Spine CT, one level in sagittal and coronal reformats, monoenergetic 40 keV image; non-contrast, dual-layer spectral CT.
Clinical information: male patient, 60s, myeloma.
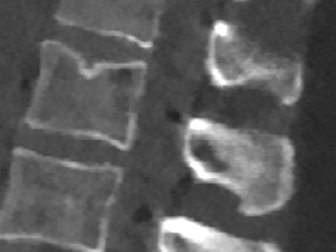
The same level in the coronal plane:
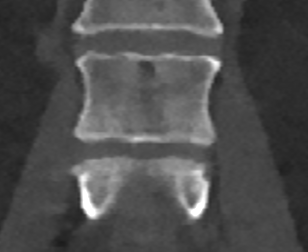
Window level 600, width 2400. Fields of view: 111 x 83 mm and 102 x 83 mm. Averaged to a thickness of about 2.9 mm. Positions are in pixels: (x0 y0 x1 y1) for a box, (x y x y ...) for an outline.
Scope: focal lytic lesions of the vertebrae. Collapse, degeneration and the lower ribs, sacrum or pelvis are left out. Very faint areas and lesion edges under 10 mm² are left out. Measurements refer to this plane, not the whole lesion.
The pictures show the thoracic and lumbar spine.
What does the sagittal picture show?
0.8 x 0.5 cm focal lytic lesion, at (110 69 131 84).
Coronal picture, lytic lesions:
0.6 x 0.4 cm focal lytic lesion, at (140 61 154 76).
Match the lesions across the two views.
Sagittal (110 69 131 84) matches coronal (140 61 154 76); AP 7 mm, transverse 5 mm, craniocaudal 5 mm.